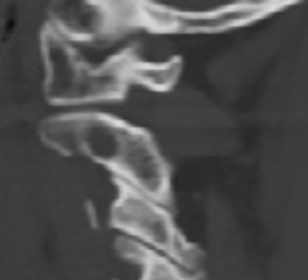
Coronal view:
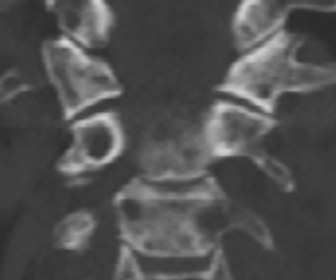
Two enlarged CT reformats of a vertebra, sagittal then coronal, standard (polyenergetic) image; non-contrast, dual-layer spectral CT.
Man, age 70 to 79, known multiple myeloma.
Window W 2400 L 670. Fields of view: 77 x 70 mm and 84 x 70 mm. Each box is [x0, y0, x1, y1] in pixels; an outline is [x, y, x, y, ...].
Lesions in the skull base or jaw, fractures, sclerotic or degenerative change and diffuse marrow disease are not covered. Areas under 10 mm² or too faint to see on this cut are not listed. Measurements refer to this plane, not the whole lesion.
Region: cervical spine.
Centered on C2. Neighbors in view: C1, C3 and C4.
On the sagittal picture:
Lytic lesion, 8 mm, at [88, 128, 114, 155].
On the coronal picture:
- Lytic lesion, 6 mm, at [89, 132, 108, 155].
- Lytic lesion, 5 mm, at [124, 199, 139, 217].
- Lytic lesion, 8 mm, at [199, 209, 229, 232].
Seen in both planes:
The lesion at [88, 128, 114, 155] (sagittal) is the one at [89, 132, 108, 155] (coronal): 7 mm front to back, 5 mm side to side, 7 mm tall.